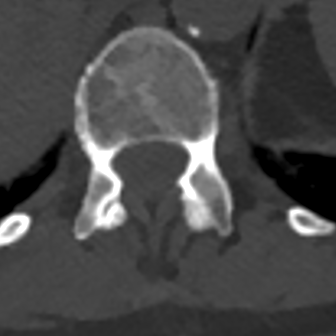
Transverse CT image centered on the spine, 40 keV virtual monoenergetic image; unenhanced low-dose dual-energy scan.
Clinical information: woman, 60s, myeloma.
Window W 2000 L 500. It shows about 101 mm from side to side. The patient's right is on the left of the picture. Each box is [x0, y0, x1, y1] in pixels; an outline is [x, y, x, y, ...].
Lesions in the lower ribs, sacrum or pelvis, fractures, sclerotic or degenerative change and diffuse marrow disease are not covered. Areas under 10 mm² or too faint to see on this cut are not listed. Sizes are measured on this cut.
The slice lies in the thoracic and lumbar spine.
Levels in the slice: T12 and L1.
The vertebra's cross-section is at [75, 27, 232, 238].
Recorded lesions:
Focal lytic lesion, 10 mm, at [88, 73, 113, 103]. Focal lytic lesion, 8 mm, at [104, 47, 129, 66].
In all, two focal lytic lesions on this image.